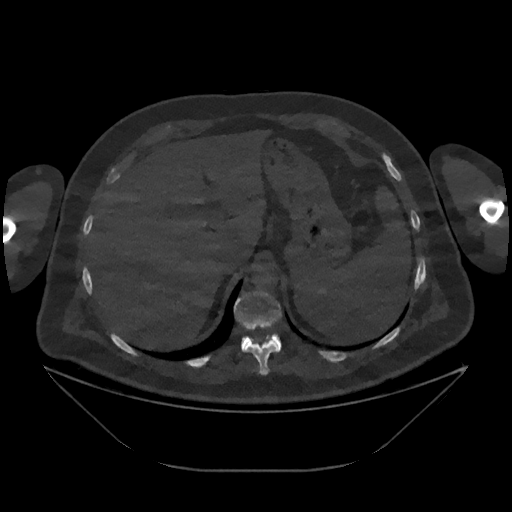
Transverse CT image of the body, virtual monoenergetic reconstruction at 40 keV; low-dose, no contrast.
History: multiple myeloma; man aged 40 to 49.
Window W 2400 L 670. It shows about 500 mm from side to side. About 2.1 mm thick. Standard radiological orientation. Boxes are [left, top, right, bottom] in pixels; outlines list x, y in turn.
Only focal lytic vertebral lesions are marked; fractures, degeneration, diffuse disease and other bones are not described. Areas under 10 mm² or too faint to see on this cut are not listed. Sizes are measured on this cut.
The slice lies in the thoracic spine.
Spine lesions on this image:
No focal lytic lesion is marked on this image.